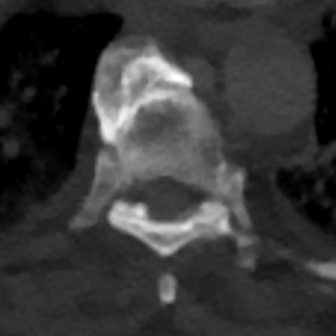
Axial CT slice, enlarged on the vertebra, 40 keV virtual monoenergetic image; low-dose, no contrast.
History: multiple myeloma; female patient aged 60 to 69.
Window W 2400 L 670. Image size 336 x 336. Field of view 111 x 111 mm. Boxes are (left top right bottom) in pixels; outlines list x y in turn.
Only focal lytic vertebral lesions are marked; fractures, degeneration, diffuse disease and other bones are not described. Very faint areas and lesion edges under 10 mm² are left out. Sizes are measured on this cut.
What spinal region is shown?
Region: thoracic spine.
The slice cuts parts of T7, T8 and T9.
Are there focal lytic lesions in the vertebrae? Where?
No lytic lesion is recorded on this cut.